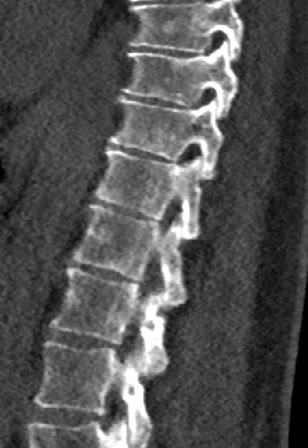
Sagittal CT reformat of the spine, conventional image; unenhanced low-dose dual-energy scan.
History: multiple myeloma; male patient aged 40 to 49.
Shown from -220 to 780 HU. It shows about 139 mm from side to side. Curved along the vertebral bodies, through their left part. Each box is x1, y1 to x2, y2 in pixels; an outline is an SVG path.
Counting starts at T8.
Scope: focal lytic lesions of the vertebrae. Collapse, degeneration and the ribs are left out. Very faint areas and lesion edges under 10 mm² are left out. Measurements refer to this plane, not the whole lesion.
The image shows T8 to L3.
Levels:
T8: x1=131 y1=0 x2=242 y2=58; T9: x1=124 y1=43 x2=238 y2=117; T10: x1=111 y1=99 x2=223 y2=179; T11: x1=96 y1=149 x2=201 y2=239; T12: x1=72 y1=204 x2=186 y2=305; L1: x1=52 y1=268 x2=168 y2=375; L2: x1=35 y1=342 x2=151 y2=447; L3: x1=27 y1=420 x2=129 y2=447
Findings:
No focal lytic lesion is marked on this image.